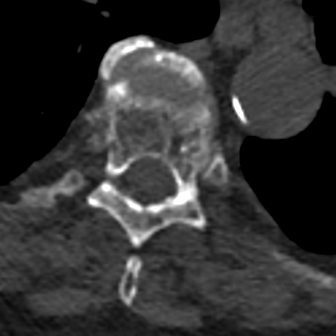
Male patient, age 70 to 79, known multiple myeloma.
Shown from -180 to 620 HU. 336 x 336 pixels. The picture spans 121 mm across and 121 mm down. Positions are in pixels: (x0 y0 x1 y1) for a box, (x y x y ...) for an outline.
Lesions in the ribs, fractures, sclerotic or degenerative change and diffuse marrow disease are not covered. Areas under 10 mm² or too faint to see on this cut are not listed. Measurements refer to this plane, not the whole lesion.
Axial CT of the spine, zoomed in, conventional reconstruction; low-dose, no contrast.
The slice lies in the thoracic spine.
Spine lesions on this image:
0.9 x 0.4 cm osteolytic lesion, at (170 131 183 155).
Total: one osteolytic lesion.